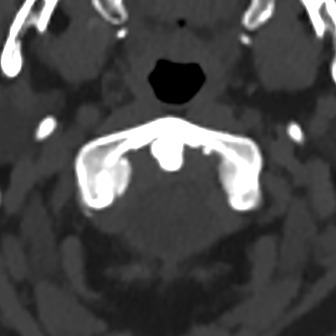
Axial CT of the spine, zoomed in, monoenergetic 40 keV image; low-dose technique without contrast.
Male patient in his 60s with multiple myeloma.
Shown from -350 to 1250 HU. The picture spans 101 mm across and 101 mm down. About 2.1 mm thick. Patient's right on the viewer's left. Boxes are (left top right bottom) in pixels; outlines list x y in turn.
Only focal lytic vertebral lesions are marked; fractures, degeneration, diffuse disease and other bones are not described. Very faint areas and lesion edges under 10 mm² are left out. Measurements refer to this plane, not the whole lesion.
Levels in the slice: C1 and C2.
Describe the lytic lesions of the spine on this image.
No lytic lesion was outlined on this cut.